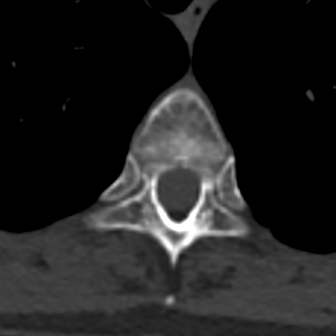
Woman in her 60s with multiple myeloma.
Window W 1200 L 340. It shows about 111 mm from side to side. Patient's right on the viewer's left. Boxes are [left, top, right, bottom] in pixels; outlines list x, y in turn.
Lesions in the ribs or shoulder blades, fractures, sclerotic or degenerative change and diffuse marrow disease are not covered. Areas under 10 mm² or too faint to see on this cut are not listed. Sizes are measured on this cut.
Axial CT slice, enlarged on the vertebra, conventional reconstruction; low-dose technique without contrast.
Region: thoracic spine.
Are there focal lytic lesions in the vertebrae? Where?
0.6 x 0.3 cm focal lytic lesion, at [187, 103, 204, 119].
In all, one focal lytic lesion on this image.